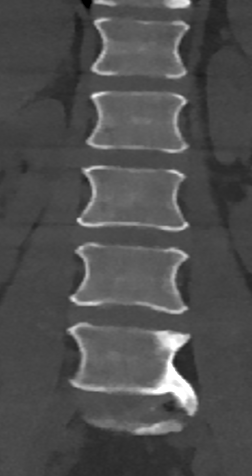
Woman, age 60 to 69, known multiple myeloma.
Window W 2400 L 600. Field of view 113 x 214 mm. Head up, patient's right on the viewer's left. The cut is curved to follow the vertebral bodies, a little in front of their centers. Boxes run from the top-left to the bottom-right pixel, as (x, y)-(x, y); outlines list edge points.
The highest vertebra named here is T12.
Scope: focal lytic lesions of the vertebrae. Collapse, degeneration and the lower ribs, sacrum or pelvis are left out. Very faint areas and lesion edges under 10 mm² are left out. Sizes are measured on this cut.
Spine CT, coronal reformat, monoenergetic 40 keV image; low-dose technique without contrast.
The image shows T12 to L5.
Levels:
T12: (94, 0)-(189, 6); L1: (91, 18)-(188, 77); L2: (88, 91)-(187, 152); L3: (77, 165)-(187, 230); L4: (70, 243)-(187, 313); L5: (68, 324)-(195, 410)
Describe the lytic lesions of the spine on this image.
| Finding | Size | Location |
|---|---|---|
| focal lytic lesion | 6 by 4 mm | (164, 27)-(174, 39) |